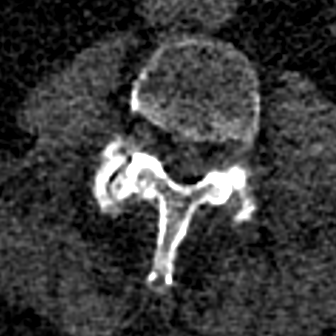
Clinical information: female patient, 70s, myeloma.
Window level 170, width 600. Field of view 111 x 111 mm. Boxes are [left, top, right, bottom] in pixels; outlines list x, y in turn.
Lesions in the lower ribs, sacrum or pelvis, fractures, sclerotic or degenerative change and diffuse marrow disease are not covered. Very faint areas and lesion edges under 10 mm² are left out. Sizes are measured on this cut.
Transverse CT image centered on the spine, standard (polyenergetic) image; unenhanced low-dose dual-energy scan.
The slice lies in the lumbar spine.
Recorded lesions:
| Label | Size on this cut | Position |
|---|---|---|
| lytic lesion | 10 x 6 mm | [143, 71, 165, 93] |